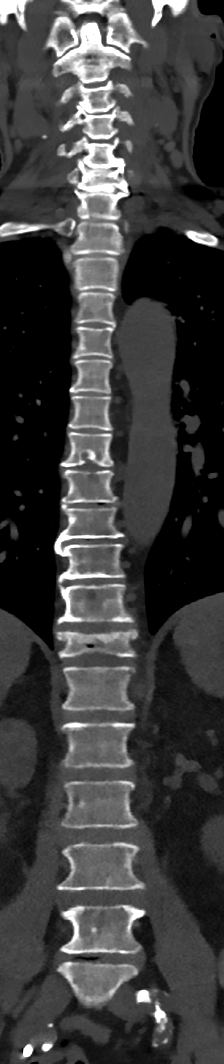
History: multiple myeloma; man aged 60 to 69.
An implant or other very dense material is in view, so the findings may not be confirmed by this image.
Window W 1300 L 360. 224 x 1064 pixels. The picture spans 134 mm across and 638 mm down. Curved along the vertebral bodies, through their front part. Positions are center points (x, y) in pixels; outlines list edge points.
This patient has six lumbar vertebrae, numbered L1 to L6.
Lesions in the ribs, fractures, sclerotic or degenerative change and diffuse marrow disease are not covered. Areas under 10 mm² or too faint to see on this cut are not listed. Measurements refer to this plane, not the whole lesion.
Coronal reconstruction of a spine CT, 40 keV virtual monoenergetic image; non-contrast, dual-layer spectral CT.
The image shows C1 to L6.
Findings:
- Osteolytic lesion, 11 mm, at center (91, 59).
- Osteolytic lesion, 6 mm, at center (97, 121).
- Osteolytic lesion, 14 mm, at center (97, 205).
- Osteolytic lesion, 5 mm, at center (86, 308).
- Osteolytic lesion, 8 mm, at center (86, 457).
- Osteolytic lesion, 8 mm, at center (92, 477).
- Osteolytic lesion, 7 mm, at center (90, 594).
- Osteolytic lesion, 9 mm, at center (76, 800).